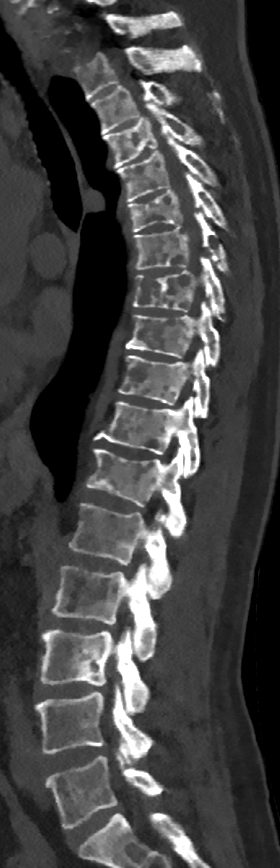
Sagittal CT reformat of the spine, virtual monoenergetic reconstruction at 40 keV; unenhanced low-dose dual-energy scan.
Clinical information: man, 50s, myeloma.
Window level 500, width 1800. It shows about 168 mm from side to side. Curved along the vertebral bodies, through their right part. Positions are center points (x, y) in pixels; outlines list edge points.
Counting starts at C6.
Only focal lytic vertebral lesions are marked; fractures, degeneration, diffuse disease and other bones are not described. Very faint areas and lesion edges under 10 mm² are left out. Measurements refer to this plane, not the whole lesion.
Vertebrae in view: C6 to L5.
Lesions:
- Focal lytic lesion, partly visible, seen as 2 separate areas, outline (35, 0) (59, 0) (57, 4) (62, 8) (84, 17) (92, 29) (99, 30) (100, 49) (89, 62) (81, 65) (79, 56) (71, 57) (74, 63) (71, 71) (77, 80) (57, 73) (27, 43) (33, 33) (25, 31) (23, 20) (28, 9) (36, 5) and center (96, 82).
- Focal lytic lesion, 5 x 3 mm, at center (116, 112).
- Focal lytic lesion, 5 x 3 mm, at center (122, 94).
- Focal lytic lesion, 8 x 5 mm, seen as 3 separate areas, of which the first was measured, center (135, 139), center (123, 155) and center (121, 140).
- Focal lytic lesion, 6 x 5 mm, at center (139, 169).
- Focal lytic lesion, 13 x 5 mm, at center (155, 218).
- Focal lytic lesion, 6 x 4 mm, at center (166, 200).
- Focal lytic lesion, 14 x 6 mm, at center (154, 255).
- Focal lytic lesion, 7 x 2 mm, at center (164, 258).
- Focal lytic lesion, 9 x 6 mm, at center (176, 260).
- Focal lytic lesion, 8 x 5 mm, at center (213, 242).
- Focal lytic lesion, 19 x 16 mm, seen as 2 separate areas, of which the first was measured, center (152, 291) and center (171, 286).
- Focal lytic lesion, 7 x 6 mm, at center (183, 280).
- Focal lytic lesion, 25 x 17 mm, outline (144, 320) (151, 320) (152, 324) (175, 322) (175, 324) (166, 325) (161, 332) (160, 336) (164, 339) (163, 348) (158, 346) (160, 343) (154, 340) (152, 336) (153, 333) (150, 330) (144, 335) (148, 338) (150, 342) (154, 343) (156, 347) (149, 347) (145, 341) (137, 338) (137, 332) (146, 324) (142, 321).
- Focal lytic lesion, 17 x 11 mm, at center (138, 374).
- Focal lytic lesion, 4 x 3 mm, at center (124, 436).
- Focal lytic lesion, 9 x 5 mm, at center (152, 443).
- Focal lytic lesion, 9 x 8 mm, at center (106, 461).
- Focal lytic lesion, 16 x 10 mm, at center (141, 472).
- Focal lytic lesion, 29 x 16 mm, outline (79, 579) (85, 579) (86, 586) (107, 586) (105, 596) (80, 596) (74, 610) (68, 611) (66, 609) (66, 605) (72, 597) (69, 595) (75, 589) (74, 583).
- Focal lytic lesion, 6 x 3 mm, at center (104, 580).
- Focal lytic lesion, 5 x 4 mm, at center (94, 665).
- Focal lytic lesion, 5 x 3 mm, at center (60, 782).